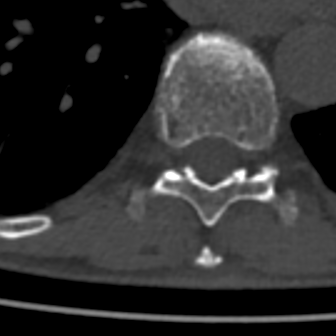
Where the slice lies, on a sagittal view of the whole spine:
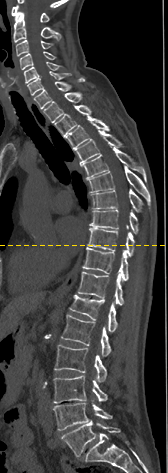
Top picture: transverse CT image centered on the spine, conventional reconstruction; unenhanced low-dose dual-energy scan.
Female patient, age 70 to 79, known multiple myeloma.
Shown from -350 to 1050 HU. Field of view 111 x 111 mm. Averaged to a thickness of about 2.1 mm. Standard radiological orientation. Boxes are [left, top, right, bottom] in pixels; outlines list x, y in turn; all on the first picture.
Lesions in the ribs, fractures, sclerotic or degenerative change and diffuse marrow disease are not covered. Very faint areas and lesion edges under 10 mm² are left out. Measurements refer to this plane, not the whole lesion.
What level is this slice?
The slice cuts parts of T8 and T9.
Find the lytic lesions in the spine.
- Focal lytic lesion, 6 x 3 mm, at [168, 118, 178, 136].